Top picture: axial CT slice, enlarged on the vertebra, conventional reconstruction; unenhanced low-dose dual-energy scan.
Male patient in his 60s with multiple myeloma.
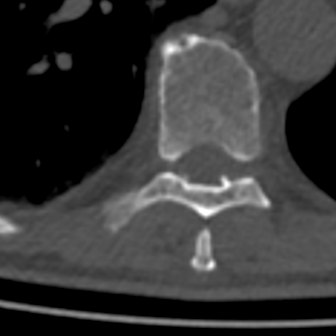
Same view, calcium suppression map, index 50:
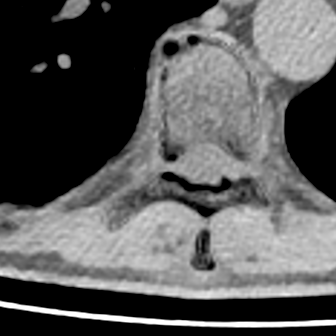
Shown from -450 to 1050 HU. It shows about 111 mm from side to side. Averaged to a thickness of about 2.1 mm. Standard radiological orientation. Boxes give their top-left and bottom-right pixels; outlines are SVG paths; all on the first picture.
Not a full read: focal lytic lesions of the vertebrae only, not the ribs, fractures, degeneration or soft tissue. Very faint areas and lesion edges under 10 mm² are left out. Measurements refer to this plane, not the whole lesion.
The slice lies in the thoracic spine.
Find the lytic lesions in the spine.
No lytic lesion is recorded on this cut.